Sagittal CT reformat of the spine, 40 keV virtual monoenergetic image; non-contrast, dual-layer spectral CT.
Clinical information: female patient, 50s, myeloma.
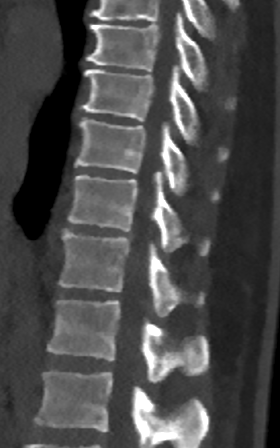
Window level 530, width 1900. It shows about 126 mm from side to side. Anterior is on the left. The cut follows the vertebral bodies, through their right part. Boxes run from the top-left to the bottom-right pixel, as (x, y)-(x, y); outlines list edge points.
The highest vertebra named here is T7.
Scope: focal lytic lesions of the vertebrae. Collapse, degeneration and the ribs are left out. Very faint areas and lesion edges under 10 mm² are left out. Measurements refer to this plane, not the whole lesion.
Vertebrae in view: T7 to L2.
Findings:
[{"label": "focal lytic lesion", "size": "4 mm", "location": "(116, 5)-(124, 12)"}]